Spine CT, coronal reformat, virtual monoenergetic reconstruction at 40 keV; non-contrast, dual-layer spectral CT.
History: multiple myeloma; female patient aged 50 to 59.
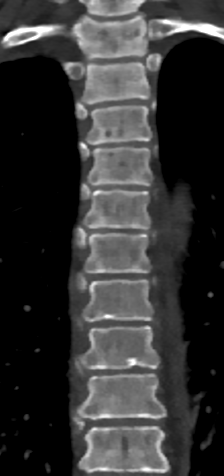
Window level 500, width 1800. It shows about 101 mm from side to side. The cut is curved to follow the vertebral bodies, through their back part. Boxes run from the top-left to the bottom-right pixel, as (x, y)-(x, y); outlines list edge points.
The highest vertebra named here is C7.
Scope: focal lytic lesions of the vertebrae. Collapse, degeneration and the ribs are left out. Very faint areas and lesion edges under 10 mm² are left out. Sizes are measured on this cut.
The image shows C7 to T10.
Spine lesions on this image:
- Osteolytic lesion, 8 x 3 mm, at (131, 244)-(137, 260).